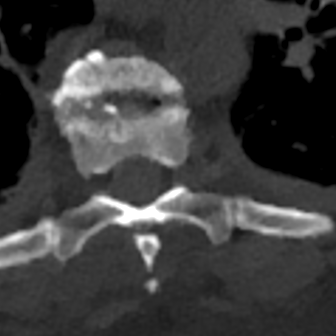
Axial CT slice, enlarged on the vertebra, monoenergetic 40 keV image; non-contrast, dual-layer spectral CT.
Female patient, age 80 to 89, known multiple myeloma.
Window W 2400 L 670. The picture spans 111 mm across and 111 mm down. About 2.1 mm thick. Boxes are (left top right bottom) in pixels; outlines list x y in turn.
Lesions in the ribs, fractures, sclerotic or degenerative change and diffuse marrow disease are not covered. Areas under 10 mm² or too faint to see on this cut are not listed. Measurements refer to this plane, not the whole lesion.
Region: thoracic spine.
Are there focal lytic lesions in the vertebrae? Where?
No lytic lesion is recorded on this cut.